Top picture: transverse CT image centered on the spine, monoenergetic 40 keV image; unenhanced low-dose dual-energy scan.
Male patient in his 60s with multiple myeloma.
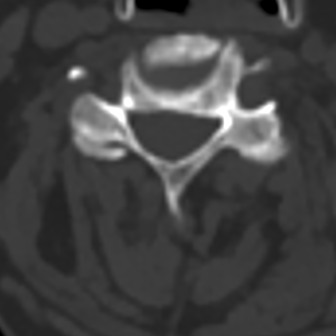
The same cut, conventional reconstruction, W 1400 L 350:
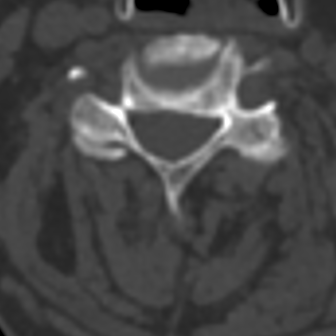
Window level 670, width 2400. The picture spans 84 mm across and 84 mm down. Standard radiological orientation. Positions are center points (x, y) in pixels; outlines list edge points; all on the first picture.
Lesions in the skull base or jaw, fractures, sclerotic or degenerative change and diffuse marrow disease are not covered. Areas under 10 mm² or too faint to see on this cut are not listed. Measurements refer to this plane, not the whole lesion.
The slice lies in the cervical spine.
Findings:
No lytic lesion is recorded on this cut.